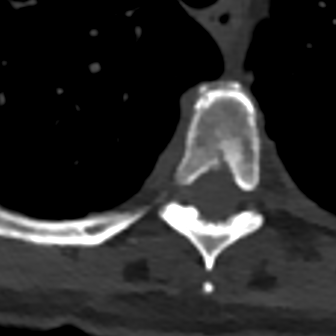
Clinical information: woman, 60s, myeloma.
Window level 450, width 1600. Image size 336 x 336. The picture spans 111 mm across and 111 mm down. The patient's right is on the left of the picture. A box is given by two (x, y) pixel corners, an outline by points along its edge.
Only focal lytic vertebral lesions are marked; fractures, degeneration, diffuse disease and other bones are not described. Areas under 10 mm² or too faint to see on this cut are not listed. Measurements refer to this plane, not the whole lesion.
Spine CT, axial close-up, virtual monoenergetic reconstruction at 40 keV; unenhanced low-dose dual-energy scan.
The slice lies in the thoracic spine.
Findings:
Lytic lesion, 6 by 3 mm, at (242, 140)-(252, 157).